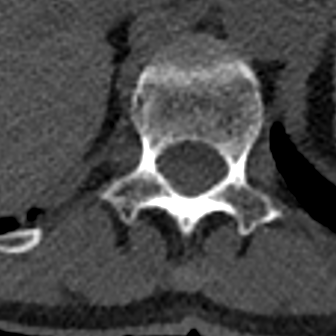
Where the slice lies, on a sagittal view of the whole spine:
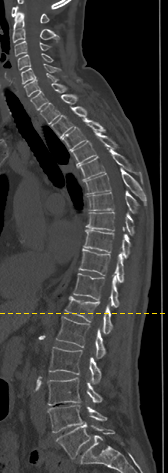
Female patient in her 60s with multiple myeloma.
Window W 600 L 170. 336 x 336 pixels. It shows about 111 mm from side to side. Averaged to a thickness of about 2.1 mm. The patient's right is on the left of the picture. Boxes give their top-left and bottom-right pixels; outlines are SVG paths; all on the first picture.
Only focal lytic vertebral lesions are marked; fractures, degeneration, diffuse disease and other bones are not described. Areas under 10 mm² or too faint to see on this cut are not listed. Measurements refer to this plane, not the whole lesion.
Top picture: axial CT of the spine, zoomed in, 80 keV virtual monoenergetic image; unenhanced low-dose dual-energy scan.
This is T12.
Vertebra: x1=102 y1=60 x2=278 y2=234.
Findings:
| Label | Size on this cut | Position |
|---|---|---|
| focal osteolytic lesion | 9 x 6 mm | outline M241 193L260 203V212L251 218L241 206L239 196Z |